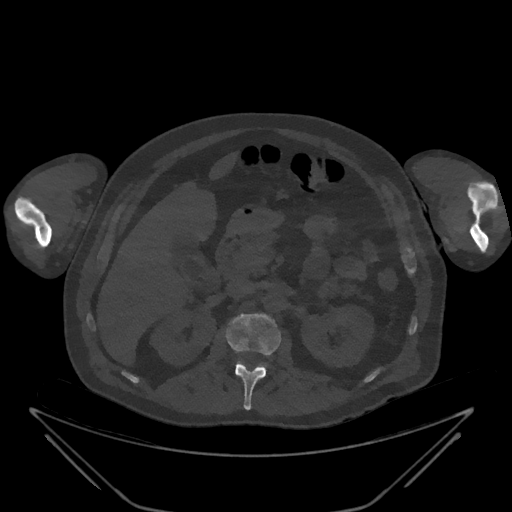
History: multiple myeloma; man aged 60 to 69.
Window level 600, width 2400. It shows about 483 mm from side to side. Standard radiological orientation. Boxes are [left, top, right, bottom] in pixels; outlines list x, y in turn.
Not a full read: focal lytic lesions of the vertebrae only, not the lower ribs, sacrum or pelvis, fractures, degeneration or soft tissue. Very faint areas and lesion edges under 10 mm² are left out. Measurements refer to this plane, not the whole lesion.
Transverse CT image of the body, monoenergetic 40 keV image; low-dose technique without contrast.
Region: lumbar spine.
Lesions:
No lytic lesion is recorded on this cut.